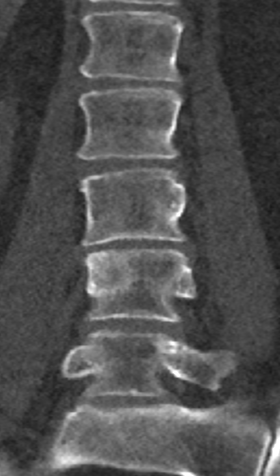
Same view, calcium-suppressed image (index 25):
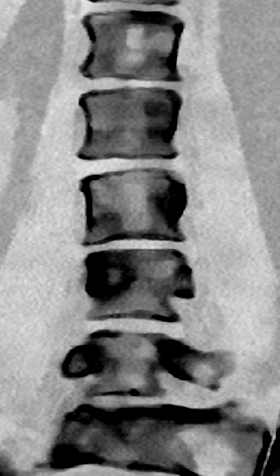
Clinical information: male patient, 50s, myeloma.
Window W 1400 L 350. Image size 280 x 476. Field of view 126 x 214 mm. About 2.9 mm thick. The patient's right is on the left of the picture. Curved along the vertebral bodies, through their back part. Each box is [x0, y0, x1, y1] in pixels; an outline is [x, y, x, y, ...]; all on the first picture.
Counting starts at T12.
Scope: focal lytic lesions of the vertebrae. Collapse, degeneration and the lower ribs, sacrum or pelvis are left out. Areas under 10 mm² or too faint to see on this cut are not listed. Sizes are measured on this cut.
Top picture: coronal CT reformat of the spine, conventional reconstruction; non-contrast, dual-layer spectral CT.
Levels shown: T12 to L5.
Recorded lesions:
8 mm lytic lesion, at [137, 343, 154, 356].
Total: one lytic lesion.